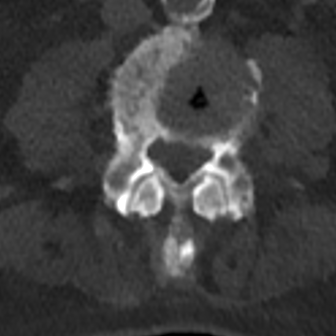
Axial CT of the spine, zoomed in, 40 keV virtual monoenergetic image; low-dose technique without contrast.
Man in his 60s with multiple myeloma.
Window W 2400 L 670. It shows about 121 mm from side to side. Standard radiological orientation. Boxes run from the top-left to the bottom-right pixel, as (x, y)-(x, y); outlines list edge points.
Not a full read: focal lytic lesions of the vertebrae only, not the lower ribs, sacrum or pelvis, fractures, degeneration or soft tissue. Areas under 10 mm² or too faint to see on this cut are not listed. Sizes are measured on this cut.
The slice lies in the lumbar spine.
The vertebra's cross-section is at (104, 29)-(257, 260).
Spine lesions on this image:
6 by 3 mm osteolytic lesion, at (137, 65)-(144, 79).
4 by 3 mm osteolytic lesion, at (221, 157)-(230, 166).